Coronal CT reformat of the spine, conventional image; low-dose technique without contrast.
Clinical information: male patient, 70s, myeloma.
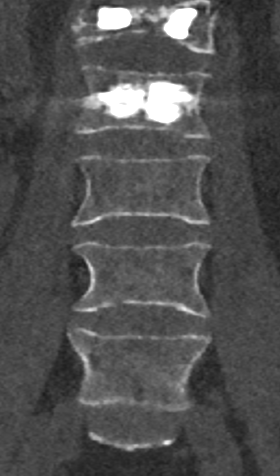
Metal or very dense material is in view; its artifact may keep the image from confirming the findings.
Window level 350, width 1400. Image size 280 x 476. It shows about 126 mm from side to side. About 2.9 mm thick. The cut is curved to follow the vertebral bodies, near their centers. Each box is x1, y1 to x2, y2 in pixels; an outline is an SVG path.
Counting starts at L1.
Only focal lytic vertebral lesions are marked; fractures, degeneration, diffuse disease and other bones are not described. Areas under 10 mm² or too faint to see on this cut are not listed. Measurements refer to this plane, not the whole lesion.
The image shows L1 to L5.
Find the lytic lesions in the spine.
[{"label": "osteolytic lesion", "size": "0.5 x 0.4 cm", "location": "x1=99 y1=270 x2=107 y2=281"}]